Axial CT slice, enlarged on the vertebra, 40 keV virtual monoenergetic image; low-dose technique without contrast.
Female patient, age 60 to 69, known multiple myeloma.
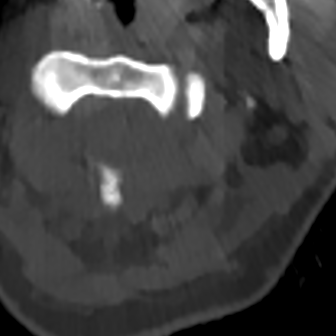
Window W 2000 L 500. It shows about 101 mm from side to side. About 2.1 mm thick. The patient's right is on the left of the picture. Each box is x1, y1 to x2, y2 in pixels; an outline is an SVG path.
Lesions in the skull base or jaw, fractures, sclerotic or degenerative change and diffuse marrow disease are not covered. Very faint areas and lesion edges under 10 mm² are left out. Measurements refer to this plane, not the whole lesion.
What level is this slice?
Levels in the slice: C1 and C2.
Vertebra: x1=32 y1=52 x2=174 y2=204.
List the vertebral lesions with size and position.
No focal lytic lesion is marked on this image.